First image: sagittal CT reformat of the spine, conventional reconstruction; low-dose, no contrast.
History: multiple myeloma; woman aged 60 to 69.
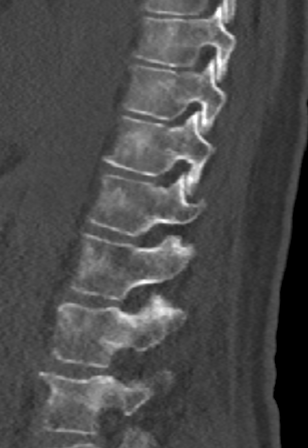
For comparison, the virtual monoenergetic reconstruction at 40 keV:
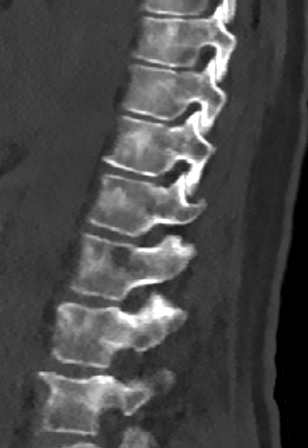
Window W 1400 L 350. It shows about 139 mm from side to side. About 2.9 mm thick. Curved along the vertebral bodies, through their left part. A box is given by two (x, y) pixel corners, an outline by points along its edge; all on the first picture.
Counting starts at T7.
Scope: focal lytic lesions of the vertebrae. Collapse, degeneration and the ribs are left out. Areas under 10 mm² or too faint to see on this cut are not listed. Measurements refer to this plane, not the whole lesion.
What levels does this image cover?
The image shows T7 to L3.
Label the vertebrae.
T7: (142, 0)-(235, 22)
T8: (137, 6)-(235, 78)
T9: (124, 62)-(227, 131)
T10: (106, 112)-(214, 193)
T11: (89, 175)-(203, 235)
T12: (70, 234)-(194, 299)
L1: (52, 296)-(183, 366)
L2: (40, 372)-(170, 434)
L3: (70, 431)-(150, 447)
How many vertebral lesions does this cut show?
Two osteolytic lesions.
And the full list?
- Osteolytic lesion, 8 by 5 mm, at (179, 49)-(194, 62).
- Osteolytic lesion, 15 by 9 mm, outline (114, 248) (126, 248) (129, 252) (127, 264) (137, 269) (135, 270) (132, 268) (126, 270) (124, 267) (115, 266) (110, 252); attenuation near 40 HU.